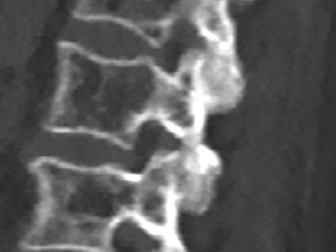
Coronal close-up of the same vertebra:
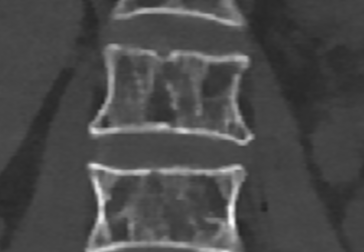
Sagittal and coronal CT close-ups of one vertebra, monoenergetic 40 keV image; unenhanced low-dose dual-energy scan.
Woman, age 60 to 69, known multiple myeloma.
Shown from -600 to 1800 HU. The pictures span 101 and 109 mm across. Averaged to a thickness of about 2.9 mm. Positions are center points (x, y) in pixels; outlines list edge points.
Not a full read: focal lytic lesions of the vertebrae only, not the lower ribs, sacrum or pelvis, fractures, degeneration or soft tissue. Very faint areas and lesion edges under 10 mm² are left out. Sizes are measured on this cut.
Region: lumbar spine.
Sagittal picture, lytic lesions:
- Partly shown osteolytic lesion, at center (114, 6).
- Partly shown osteolytic lesion, outline (152, 0) (176, 1) (169, 11) (159, 9) (155, 16) (149, 17) (145, 13) (145, 8).
- 28 mm osteolytic lesion, outline (73, 54) (98, 65) (103, 83) (114, 78) (116, 70) (124, 66) (142, 64) (150, 71) (154, 86) (150, 97) (140, 109) (128, 112) (120, 129) (107, 131) (96, 121) (88, 125) (74, 122) (76, 111) (69, 96) (71, 85) (80, 81) (75, 78) (80, 68) (71, 61).
- 20 mm osteolytic lesion, in 2 parts (size of the first), outline (77, 174) (90, 176) (94, 182) (107, 188) (111, 193) (122, 196) (112, 199) (110, 215) (100, 217) (90, 213) (57, 213) (56, 209) (66, 204) (71, 195) (76, 193) and center (54, 231).
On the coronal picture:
Partly shown osteolytic lesion, in 2 parts, center (147, 4) and center (200, 3).
20 mm osteolytic lesion, in 3 parts (size of the first), outline (167, 62) (182, 64) (181, 70) (188, 77) (188, 88) (195, 101) (192, 113) (194, 120) (185, 113) (178, 114) (173, 123) (150, 121) (146, 118) (147, 107) (144, 103) (154, 88) (154, 79) (160, 67), outline (219, 64) (233, 64) (237, 69) (231, 77) (230, 86) (221, 95) (224, 101) (221, 117) (214, 126) (210, 126) (212, 121) (203, 115) (205, 110) (202, 106) (202, 81) (209, 67) and outline (122, 56) (128, 57) (134, 63) (139, 59) (146, 63) (145, 74) (133, 74) (132, 91) (135, 95) (128, 94) (123, 100) (130, 116) (127, 122) (121, 115) (115, 114) (112, 106) (115, 99) (115, 70).
22 mm osteolytic lesion, in 2 parts (size of the first), outline (196, 176) (214, 179) (222, 197) (227, 201) (224, 215) (218, 217) (209, 212) (202, 217) (206, 223) (216, 225) (215, 230) (197, 229) (189, 240) (175, 239) (170, 236) (170, 211) (175, 207) (187, 206) (188, 194) (202, 189) (191, 180) and outline (128, 176) (136, 177) (136, 186) (114, 217) (117, 222) (126, 221) (127, 237) (124, 241) (114, 241) (105, 216) (105, 205) (111, 198) (111, 190) (115, 183).